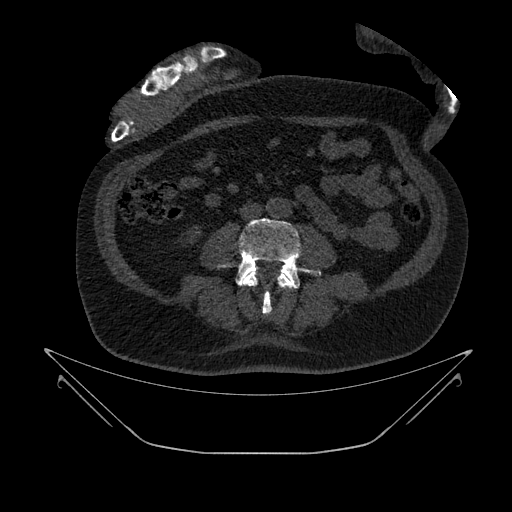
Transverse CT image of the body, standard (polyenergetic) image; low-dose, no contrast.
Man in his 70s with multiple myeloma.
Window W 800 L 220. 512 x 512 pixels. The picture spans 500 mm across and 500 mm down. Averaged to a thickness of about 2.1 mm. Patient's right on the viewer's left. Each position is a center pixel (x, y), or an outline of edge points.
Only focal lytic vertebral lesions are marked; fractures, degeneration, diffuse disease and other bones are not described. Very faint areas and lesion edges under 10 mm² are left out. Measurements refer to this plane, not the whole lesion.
Lumbar spine.
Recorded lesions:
No focal lytic lesion is marked on this image.